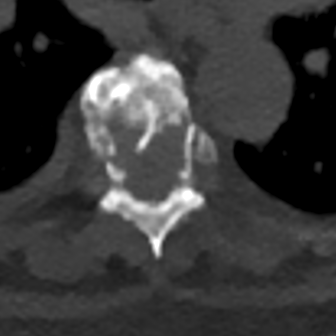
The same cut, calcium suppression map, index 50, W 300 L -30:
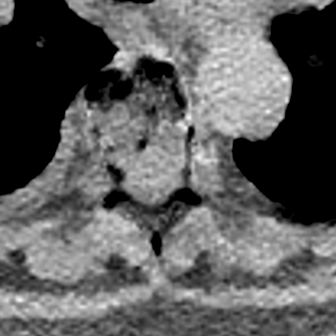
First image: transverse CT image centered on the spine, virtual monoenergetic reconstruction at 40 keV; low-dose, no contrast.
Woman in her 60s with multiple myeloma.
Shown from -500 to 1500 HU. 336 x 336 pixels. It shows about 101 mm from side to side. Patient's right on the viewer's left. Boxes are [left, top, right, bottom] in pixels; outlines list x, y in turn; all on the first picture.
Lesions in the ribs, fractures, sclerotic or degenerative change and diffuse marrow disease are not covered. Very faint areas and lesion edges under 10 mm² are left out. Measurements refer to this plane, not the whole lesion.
Thoracic spine.
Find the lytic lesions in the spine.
[{"label": "osteolytic lesion", "size": "18 x 12 mm", "location": "seen as 2 separate areas, of which the first was measured, outline [117, 108, 121, 110, 121, 117, 129, 125, 140, 123, 145, 129, 135, 144, 134, 158, 125, 167, 114, 164, 110, 159, 116, 153, 116, 143, 105, 119, 114, 114] and [146, 120, 187, 168]"}]